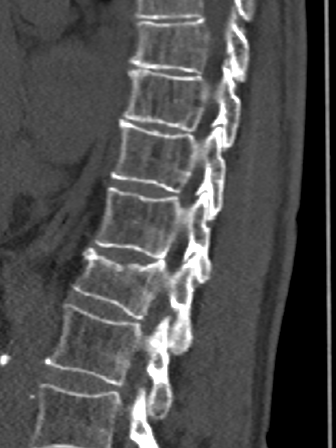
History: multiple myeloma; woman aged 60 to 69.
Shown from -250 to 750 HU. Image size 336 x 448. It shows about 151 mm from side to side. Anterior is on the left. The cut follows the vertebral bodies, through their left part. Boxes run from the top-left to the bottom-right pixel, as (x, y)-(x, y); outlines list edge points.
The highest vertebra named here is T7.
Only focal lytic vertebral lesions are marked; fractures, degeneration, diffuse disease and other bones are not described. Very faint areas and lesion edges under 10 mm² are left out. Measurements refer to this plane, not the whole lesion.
Sagittal reconstruction of a spine CT, standard (polyenergetic) image; low-dose, no contrast.
Levels shown: T7 to L2.
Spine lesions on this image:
[{"label": "focal lytic lesion", "size": "8 x 5 mm", "location": "(145, 47)-(159, 60)"},
{"label": "focal lytic lesion", "size": "8 x 4 mm", "location": "(152, 96)-(161, 114)"},
{"label": "focal lytic lesion", "size": "10 x 6 mm", "location": "(167, 81)-(181, 102)"},
{"label": "focal lytic lesion", "size": "15 x 9 mm", "location": "in 2 parts (size of the first), (168, 137)-(190, 169) and (146, 142)-(162, 177)"},
{"label": "focal lytic lesion", "size": "10 x 5 mm", "location": "(67, 335)-(77, 354)"}]